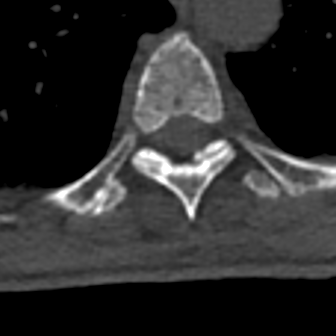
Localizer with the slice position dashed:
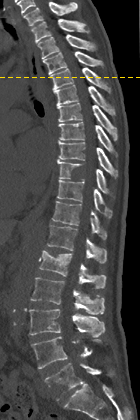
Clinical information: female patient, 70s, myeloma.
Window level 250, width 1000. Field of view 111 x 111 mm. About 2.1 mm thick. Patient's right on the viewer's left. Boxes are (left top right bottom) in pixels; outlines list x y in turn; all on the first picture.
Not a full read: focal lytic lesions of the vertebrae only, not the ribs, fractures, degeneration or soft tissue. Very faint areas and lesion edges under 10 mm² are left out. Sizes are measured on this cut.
First image: axial CT of the spine, zoomed in, conventional image; unenhanced low-dose dual-energy scan.
Levels in the slice: T4 and T5.
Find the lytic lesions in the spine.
- 10 x 5 mm osteolytic lesion, at (192 58 210 86).